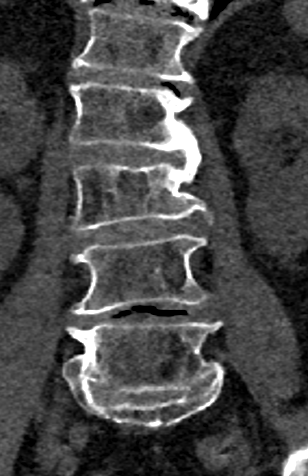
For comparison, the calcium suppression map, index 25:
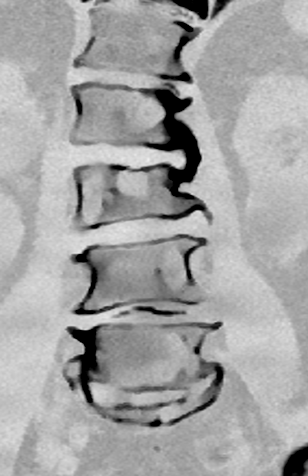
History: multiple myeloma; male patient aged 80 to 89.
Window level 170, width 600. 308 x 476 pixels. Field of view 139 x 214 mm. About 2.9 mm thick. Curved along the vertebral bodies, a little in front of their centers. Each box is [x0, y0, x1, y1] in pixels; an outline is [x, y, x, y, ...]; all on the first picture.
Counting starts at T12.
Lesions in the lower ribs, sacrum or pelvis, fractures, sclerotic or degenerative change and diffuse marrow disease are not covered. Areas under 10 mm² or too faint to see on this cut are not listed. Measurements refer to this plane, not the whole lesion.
First image: spine CT, coronal reformat, conventional image; non-contrast, dual-layer spectral CT.
Levels shown: T12 to L5.
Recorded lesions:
Focal osteolytic lesion, 9 mm, at [147, 36, 162, 54].
Focal osteolytic lesion, 18 mm, at [126, 98, 164, 131].
Focal osteolytic lesion, 22 mm, at [82, 173, 102, 221].
Focal osteolytic lesion, 16 mm, at [117, 171, 149, 199].
Focal osteolytic lesion, 23 mm, at [163, 242, 185, 292].
Focal osteolytic lesion, 8 mm, at [68, 363, 81, 376].
Focal osteolytic lesion, 21 mm, seen as 2 separate areas, of which the first was measured, outline [170, 333, 177, 334, 179, 340, 185, 347, 185, 351, 180, 358, 173, 362, 172, 364, 175, 370, 172, 377, 167, 379, 161, 374, 160, 368, 163, 363, 173, 359, 171, 347, 169, 345] and [185, 355, 199, 373].